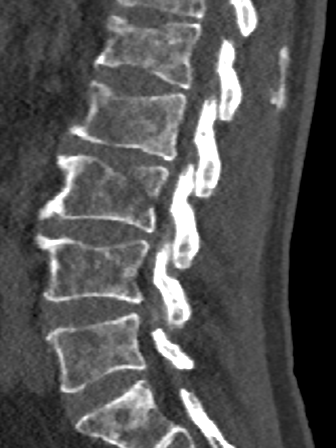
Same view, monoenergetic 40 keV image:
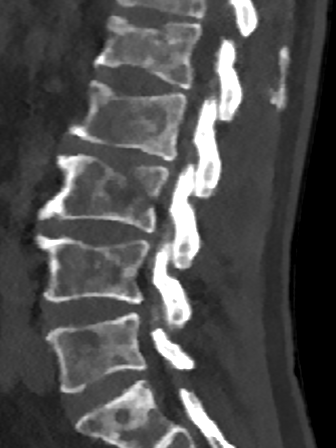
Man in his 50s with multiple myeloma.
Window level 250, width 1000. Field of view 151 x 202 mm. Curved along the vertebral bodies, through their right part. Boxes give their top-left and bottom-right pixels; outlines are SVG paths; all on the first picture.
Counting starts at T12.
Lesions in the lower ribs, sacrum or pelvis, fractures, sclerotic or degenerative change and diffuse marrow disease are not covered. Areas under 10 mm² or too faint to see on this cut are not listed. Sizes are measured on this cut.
Top picture: sagittal CT reformat of the spine, conventional reconstruction; unenhanced low-dose dual-energy scan.
The image shows T12 to L5.
Levels:
T12: x1=118 y1=0 x2=256 y2=36
L1: x1=95 y1=16 x2=282 y2=119
L2: x1=69 y1=82 x2=220 y2=196
L3: x1=40 y1=155 x2=199 y2=267
L4: x1=38 y1=235 x2=189 y2=326
L5: x1=46 y1=314 x2=193 y2=393
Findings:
0.9 x 0.4 cm focal lytic lesion, at x1=114 y1=36 x2=123 y2=55. 0.5 x 0.3 cm focal lytic lesion, at x1=158 y1=56 x2=169 y2=63. 0.8 x 0.7 cm focal lytic lesion, at x1=170 y1=66 x2=186 y2=80. Focal lytic lesion, 2.3 x 1.6 cm, in 2 parts (size of the first), x1=88 y1=102 x2=133 y2=142 and x1=154 y1=122 x2=163 y2=134. 2.2 x 1.8 cm focal lytic lesion, in 2 parts (size of the first), x1=105 y1=175 x2=152 y2=216 and outline M93 163L99 164L104 169L103 174L94 180L95 186L89 195V199L83 201L84 204L89 206L85 211L93 212L94 214L72 215L65 205V201L69 196L74 195V191L77 188L76 178Z. Focal lytic lesion, 3.0 x 1.9 cm, in 4 parts (size of the first), outline M65 248H69L72 254L79 253L75 258L81 261L72 263L73 268L83 272L90 267V263L84 259L81 253L93 251L97 253L94 257L93 268L98 269L100 265H117L120 267L119 280L115 283L109 281L106 278L109 276L106 268L99 269L100 275L86 278L80 290H77L79 287L74 281L61 282L57 280L58 270L62 267L59 254Z, x1=110 y1=245 x2=138 y2=266, x1=57 y1=284 x2=70 y2=295 and x1=125 y1=283 x2=135 y2=295. Focal lytic lesion, 1.5 x 1.2 cm, at x1=69 y1=329 x2=98 y2=358. Focal lytic lesion, 0.7 x 0.3 cm, in 2 parts (size of the first), x1=114 y1=335 x2=127 y2=341 and x1=112 y1=355 x2=123 y2=363.
Summary: eight focal lytic lesions. Largest: 3.0 x 1.9 cm.